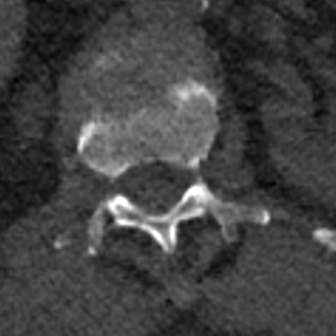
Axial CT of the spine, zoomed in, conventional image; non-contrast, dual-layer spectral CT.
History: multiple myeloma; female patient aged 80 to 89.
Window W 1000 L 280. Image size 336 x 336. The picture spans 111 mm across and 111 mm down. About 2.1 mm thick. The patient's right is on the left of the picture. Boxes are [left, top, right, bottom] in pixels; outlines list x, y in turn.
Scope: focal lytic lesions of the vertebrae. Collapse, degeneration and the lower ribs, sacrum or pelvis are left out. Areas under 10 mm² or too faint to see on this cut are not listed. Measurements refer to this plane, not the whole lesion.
Region: lumbar spine.
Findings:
No lytic lesion is recorded on this cut.